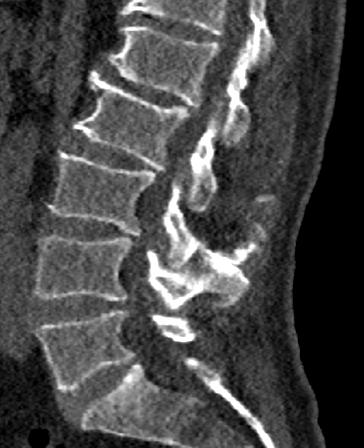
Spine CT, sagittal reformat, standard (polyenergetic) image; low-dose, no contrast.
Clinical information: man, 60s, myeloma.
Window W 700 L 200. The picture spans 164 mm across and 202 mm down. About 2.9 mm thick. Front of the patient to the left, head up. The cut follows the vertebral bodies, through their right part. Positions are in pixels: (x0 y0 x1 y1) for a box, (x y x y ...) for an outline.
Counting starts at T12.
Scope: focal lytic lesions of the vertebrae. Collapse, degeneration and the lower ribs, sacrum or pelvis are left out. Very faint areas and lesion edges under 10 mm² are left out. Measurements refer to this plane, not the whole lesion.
The image shows T12 to L5.
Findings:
No focal lytic lesion is marked on this image.